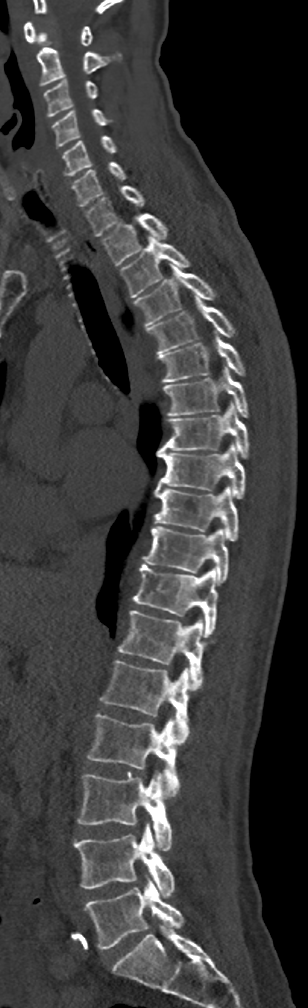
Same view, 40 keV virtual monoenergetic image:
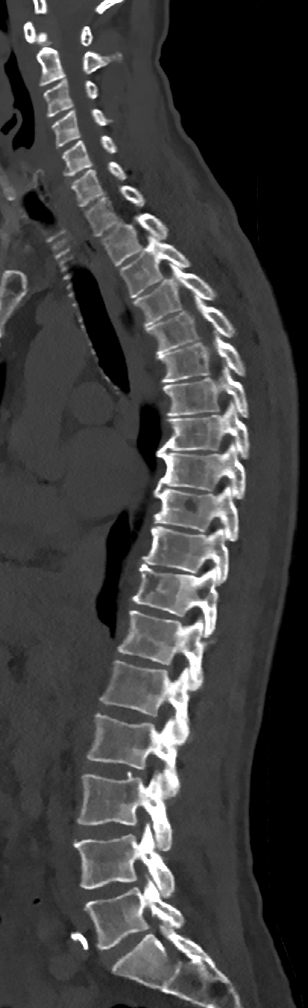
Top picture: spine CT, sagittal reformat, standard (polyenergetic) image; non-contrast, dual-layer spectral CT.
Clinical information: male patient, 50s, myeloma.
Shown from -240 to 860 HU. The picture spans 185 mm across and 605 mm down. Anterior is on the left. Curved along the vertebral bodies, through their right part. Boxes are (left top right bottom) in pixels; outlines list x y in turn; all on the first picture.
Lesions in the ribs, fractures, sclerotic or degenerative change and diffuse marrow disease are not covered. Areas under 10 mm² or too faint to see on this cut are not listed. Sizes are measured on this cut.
The image shows C1 to L5.
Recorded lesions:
5 x 3 mm osteolytic lesion, at (50 91 56 95).
4 x 3 mm osteolytic lesion, at (134 264 140 269).
9 x 4 mm osteolytic lesion, at (163 327 173 338).
6 x 5 mm osteolytic lesion, at (187 399 195 407).
10 x 7 mm osteolytic lesion, at (184 497 196 512).
13 x 8 mm osteolytic lesion, at (144 575 160 592).
7 x 6 mm osteolytic lesion, at (197 588 207 597).